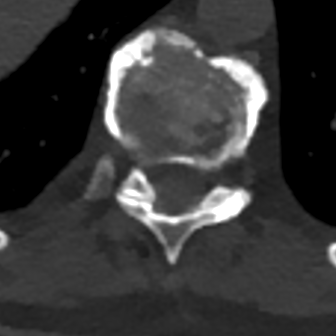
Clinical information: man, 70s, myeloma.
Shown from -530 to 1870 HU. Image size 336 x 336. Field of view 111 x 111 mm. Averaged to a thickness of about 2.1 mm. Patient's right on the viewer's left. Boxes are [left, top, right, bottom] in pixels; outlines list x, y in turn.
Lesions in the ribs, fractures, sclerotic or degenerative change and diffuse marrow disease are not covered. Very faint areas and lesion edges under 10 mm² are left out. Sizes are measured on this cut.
Axial CT slice, enlarged on the vertebra, 40 keV virtual monoenergetic image; unenhanced low-dose dual-energy scan.
Region: thoracic spine.
Levels in the slice: T10 and T11.
The vertebra's cross-section is at [105, 33, 267, 262].
Recorded lesions:
No lytic lesion is recorded on this cut.